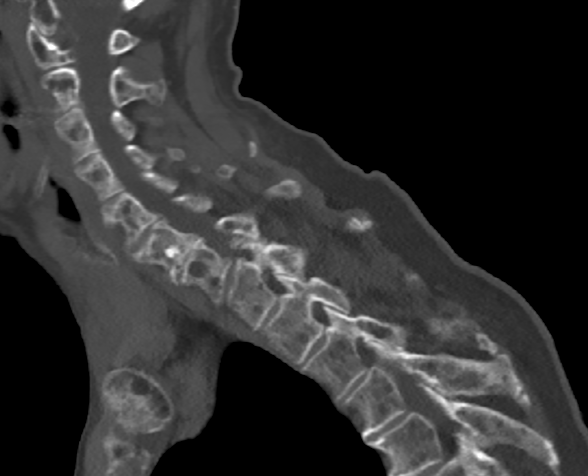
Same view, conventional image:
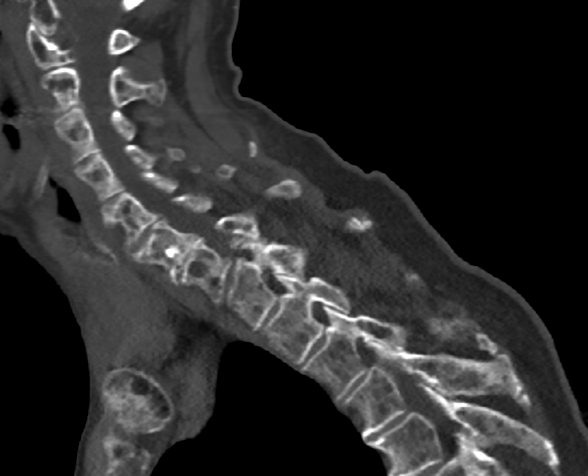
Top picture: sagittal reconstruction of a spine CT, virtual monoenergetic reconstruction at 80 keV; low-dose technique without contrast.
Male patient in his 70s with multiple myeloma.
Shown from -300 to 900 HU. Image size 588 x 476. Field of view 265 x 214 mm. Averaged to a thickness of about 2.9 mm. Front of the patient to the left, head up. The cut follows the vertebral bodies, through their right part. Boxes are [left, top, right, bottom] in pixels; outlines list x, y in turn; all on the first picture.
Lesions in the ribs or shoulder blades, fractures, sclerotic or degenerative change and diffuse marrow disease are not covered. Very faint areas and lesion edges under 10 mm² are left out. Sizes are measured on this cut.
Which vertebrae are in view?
Vertebrae in view: C1 to T6.
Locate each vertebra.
C1: [26, 24, 136, 68]; C2: [41, 68, 164, 122]; C3: [57, 108, 134, 160]; C4: [76, 145, 182, 201]; C5: [102, 172, 177, 258]; C6: [137, 168, 230, 283]; C7: [178, 179, 301, 302]; T1: [228, 216, 368, 329]; T2: [264, 275, 349, 363]; T3: [304, 309, 496, 398]; T4: [345, 340, 529, 435]; T5: [369, 387, 557, 475]; T6: [435, 436, 507, 475]
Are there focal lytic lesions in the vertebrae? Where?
Lytic lesion, 9 by 4 mm, at [33, 43, 45, 60].
Lytic lesion, 12 by 4 mm, at [48, 79, 73, 88].
Lytic lesion, 5 by 4 mm, at [92, 172, 101, 180].
Lytic lesion, 13 by 4 mm, at [123, 201, 135, 228].
Lytic lesion, 9 by 8 mm, at [189, 261, 205, 277].
Lytic lesion, 5 by 3 mm, at [211, 278, 218, 287].
Lytic lesion, 4 by 3 mm, at [254, 305, 261, 312].
Lytic lesion, 11 by 9 mm, outline [343, 339, 346, 339, 349, 342, 353, 353, 346, 354, 344, 356, 344, 361, 342, 362, 339, 359, 331, 358, 329, 350, 332, 349, 338, 341].
Lytic lesion, 5 by 4 mm, at [378, 403, 388, 413].
Lytic lesion, 5 by 3 mm, at [422, 432, 433, 438].